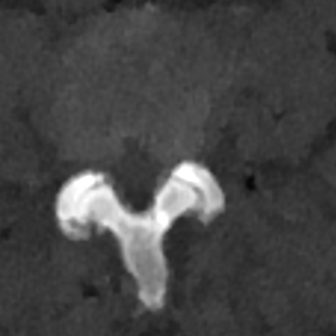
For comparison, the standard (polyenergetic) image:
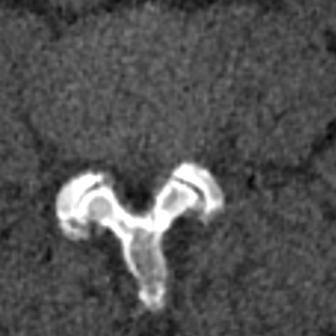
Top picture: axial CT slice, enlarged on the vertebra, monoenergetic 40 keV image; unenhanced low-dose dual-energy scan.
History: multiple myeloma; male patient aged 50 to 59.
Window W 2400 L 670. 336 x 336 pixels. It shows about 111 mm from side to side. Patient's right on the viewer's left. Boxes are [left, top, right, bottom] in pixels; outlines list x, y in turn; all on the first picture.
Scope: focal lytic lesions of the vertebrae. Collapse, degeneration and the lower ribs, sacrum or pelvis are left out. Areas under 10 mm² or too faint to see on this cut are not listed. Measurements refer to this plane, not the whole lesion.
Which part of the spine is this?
Lumbar spine.
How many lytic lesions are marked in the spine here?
No lytic lesion is recorded on this cut.